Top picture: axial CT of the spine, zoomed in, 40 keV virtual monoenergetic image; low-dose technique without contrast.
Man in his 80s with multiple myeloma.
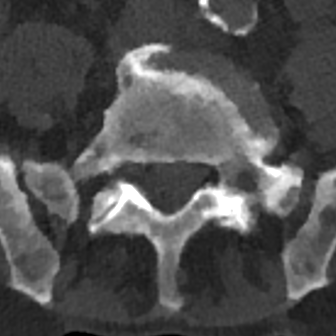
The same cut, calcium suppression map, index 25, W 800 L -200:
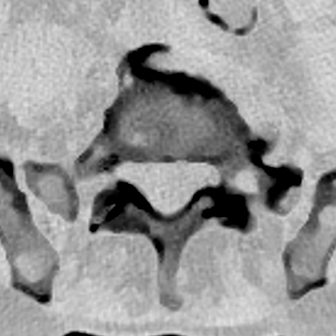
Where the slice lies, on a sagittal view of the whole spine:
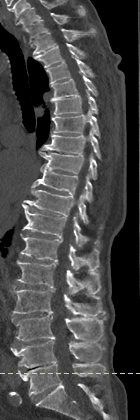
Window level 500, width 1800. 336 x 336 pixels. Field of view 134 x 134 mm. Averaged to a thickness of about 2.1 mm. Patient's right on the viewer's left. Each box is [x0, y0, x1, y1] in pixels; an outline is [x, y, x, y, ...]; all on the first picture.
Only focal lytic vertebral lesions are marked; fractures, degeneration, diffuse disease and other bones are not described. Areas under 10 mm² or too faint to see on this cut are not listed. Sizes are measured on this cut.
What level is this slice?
The slice passes through L5.
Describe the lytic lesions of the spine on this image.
0.7 x 0.5 cm osteolytic lesion, at [128, 133, 144, 147].